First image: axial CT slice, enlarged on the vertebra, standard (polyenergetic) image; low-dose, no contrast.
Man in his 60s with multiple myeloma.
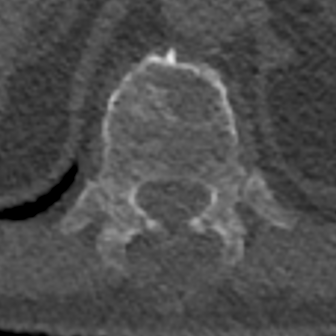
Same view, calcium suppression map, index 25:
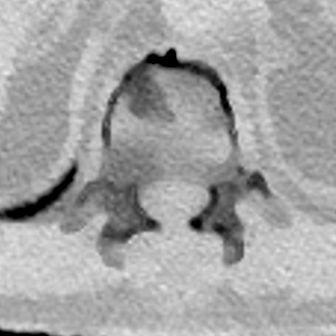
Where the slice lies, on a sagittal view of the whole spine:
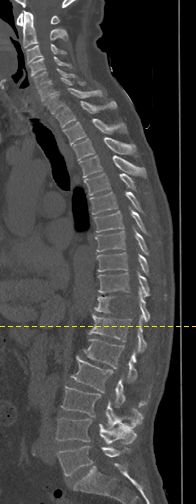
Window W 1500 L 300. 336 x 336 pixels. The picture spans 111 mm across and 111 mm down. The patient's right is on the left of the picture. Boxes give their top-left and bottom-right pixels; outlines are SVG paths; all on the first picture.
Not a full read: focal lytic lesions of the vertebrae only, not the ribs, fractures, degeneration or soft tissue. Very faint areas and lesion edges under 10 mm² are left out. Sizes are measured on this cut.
Level: T12.
Vertebra: x1=96 y1=48 x2=246 y2=269.
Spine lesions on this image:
24 x 15 mm focal lytic lesion, at x1=155 y1=69 x2=218 y2=121; attenuation near 40 HU. 11 x 6 mm focal lytic lesion, at x1=211 y1=131 x2=228 y2=163; attenuation near 40 HU.
Total: two focal lytic lesions. Largest: 24 x 15 mm.